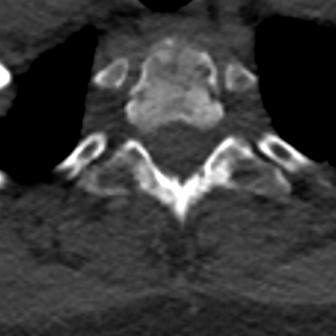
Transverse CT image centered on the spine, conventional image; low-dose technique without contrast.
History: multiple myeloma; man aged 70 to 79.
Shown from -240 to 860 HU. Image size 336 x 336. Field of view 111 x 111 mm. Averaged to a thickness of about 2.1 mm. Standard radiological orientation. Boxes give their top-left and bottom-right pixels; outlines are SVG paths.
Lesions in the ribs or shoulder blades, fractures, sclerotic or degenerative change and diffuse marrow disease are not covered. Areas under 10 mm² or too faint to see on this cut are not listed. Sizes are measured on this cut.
Thoracic spine.
Recorded lesions:
Focal osteolytic lesion, 5 x 4 mm, at x1=196 y1=65 x2=210 y2=78.